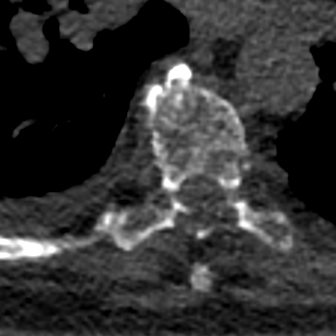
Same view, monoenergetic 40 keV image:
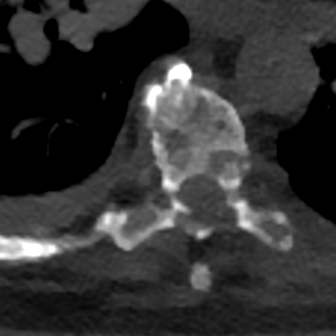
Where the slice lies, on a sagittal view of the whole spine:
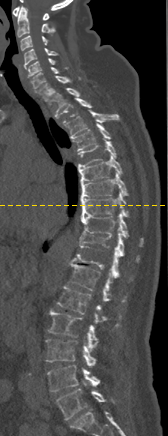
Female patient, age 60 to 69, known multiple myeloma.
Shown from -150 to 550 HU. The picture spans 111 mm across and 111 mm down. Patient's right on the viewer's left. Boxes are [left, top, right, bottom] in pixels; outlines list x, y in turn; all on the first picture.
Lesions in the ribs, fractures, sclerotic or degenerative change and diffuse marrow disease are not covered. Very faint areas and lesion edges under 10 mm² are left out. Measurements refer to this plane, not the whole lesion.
Top picture: axial CT of the spine, zoomed in, standard (polyenergetic) image; low-dose technique without contrast.
The slice cuts parts of T7 and T8.
Vertebra: [115, 64, 291, 248].
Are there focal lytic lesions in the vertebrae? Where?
Focal lytic lesion, 9 x 8 mm, at [165, 129, 188, 155]. Focal lytic lesion, 9 x 5 mm, at [189, 97, 207, 122]. Focal lytic lesion, 13 x 8 mm, at [209, 150, 247, 175].
Summary: three focal lytic lesions. Largest: 13 x 8 mm.